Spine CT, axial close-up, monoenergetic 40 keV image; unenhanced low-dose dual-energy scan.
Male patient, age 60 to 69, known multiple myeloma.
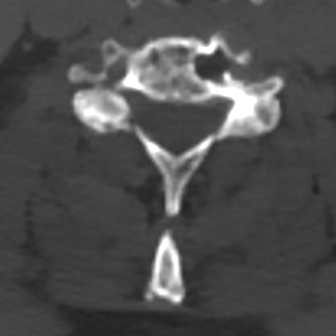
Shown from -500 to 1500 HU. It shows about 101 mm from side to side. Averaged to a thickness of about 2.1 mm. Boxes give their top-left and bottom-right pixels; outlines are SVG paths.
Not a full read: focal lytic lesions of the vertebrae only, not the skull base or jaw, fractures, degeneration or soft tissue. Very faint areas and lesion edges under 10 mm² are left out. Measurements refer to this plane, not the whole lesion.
The slice lies in the cervical spine.
The vertebra's cross-section is at x1=68 y1=35 x2=282 y2=138.
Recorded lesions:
Focal lytic lesion, 11 mm, at x1=195 y1=51 x2=229 y2=79.
In all, one focal lytic lesion on this image.